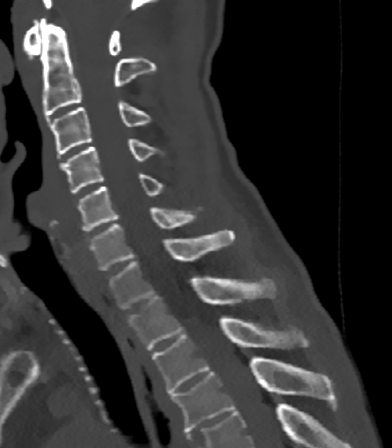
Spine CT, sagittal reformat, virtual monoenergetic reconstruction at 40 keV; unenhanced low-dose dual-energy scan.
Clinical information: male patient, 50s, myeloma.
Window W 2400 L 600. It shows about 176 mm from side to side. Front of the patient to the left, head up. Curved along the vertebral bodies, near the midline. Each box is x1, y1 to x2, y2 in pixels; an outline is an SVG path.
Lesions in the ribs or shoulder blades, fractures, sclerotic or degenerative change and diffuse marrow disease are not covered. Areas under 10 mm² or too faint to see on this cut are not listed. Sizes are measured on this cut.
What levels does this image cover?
Vertebrae in view: C1 to T4.
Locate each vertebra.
C1: x1=24 y1=20 x2=121 y2=55
C2: x1=41 y1=22 x2=155 y2=117
C3: x1=49 y1=102 x2=151 y2=156
C4: x1=61 y1=138 x2=156 y2=192
C5: x1=77 y1=174 x2=162 y2=230
C6: x1=89 y1=207 x2=195 y2=270
C7: x1=109 y1=230 x2=234 y2=308
T1: x1=128 y1=277 x2=274 y2=349
T2: x1=152 y1=316 x2=306 y2=393
T3: x1=172 y1=357 x2=333 y2=430
T4: x1=189 y1=404 x2=350 y2=447
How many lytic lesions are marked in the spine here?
Two lytic lesions.
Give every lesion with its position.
Lytic lesion, 8 by 5 mm, at x1=49 y1=69 x2=60 y2=86.
Lytic lesion, partly visible, at x1=191 y1=428 x2=206 y2=447.